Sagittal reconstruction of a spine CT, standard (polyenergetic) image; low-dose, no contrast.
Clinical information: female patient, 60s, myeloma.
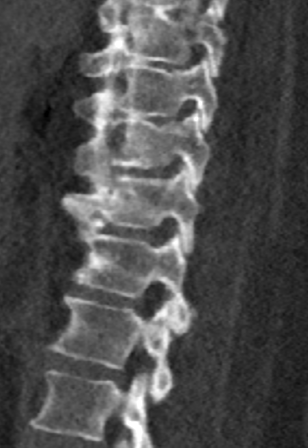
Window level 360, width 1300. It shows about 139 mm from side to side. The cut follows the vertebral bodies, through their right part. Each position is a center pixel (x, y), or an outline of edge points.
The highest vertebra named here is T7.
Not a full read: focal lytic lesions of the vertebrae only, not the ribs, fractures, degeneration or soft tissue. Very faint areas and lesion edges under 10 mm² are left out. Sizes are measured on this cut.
The image shows T7 to L2.
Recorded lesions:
[{"label": "focal lytic lesion", "size": "12 by 7 mm", "location": "center (115, 137)"},
{"label": "focal lytic lesion", "size": "5 by 5 mm", "location": "center (155, 198)"},
{"label": "focal lytic lesion", "size": "8 by 6 mm", "location": "center (127, 260)"}]